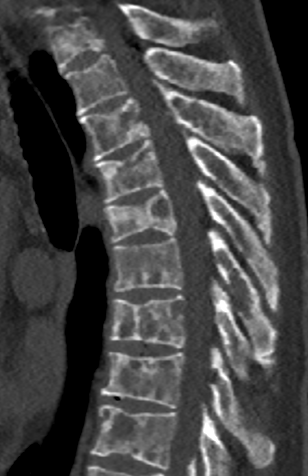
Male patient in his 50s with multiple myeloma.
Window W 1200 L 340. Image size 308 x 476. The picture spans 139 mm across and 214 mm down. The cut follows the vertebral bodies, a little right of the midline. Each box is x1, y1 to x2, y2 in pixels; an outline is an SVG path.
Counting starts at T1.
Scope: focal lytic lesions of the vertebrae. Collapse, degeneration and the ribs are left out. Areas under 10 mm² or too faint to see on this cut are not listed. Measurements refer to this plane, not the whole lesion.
Spine CT, sagittal reformat, conventional reconstruction; low-dose technique without contrast.
Levels shown: T1 to T11.
Recorded lesions:
Partly shown focal osteolytic lesion, in 2 parts, x1=39 y1=0 x2=61 y2=7 and x1=58 y1=9 x2=73 y2=17.
11 mm focal osteolytic lesion, at x1=99 y1=63 x2=121 y2=76.
12 mm focal osteolytic lesion, at x1=94 y1=123 x2=115 y2=149.
10 mm focal osteolytic lesion, at x1=120 y1=112 x2=132 y2=131.
20 mm focal osteolytic lesion, outline M144 149H151L140 162L132 167V169L143 176L149 177L145 180L144 185L127 187L123 183L124 176L118 174V168H121L125 162L136 160Z.
8 mm focal osteolytic lesion, at x1=153 y1=199 x2=167 y2=216.
6 mm focal osteolytic lesion, at x1=149 y1=272 x2=159 y2=283.
11 mm focal osteolytic lesion, at x1=231 y1=290 x2=249 y2=314.
18 mm focal osteolytic lesion, in 2 parts (size of the first), outline M141 308L148 309L152 316L156 331L165 332L167 334L166 339H160L156 332L153 335H143L148 322L144 316L140 314Z and x1=120 y1=317 x2=132 y2=337.
8 mm focal osteolytic lesion, at x1=173 y1=300 x2=187 y2=314.
15 mm focal osteolytic lesion, in 3 parts (size of the first), x1=120 y1=370 x2=145 y2=395, x1=159 y1=361 x2=171 y2=367 and x1=155 y1=389 x2=163 y2=399.
4 mm focal osteolytic lesion, at x1=131 y1=361 x2=139 y2=368.
15 mm focal osteolytic lesion, at x1=109 y1=413 x2=135 y2=443.